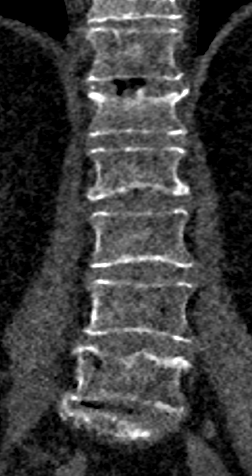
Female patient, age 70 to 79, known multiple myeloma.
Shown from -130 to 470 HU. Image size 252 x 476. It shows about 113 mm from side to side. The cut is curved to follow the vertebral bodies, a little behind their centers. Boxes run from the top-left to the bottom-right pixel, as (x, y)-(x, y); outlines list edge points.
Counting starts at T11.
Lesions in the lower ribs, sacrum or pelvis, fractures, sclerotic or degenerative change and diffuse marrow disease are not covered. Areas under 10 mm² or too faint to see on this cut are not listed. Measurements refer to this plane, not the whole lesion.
Coronal CT reformat of the spine, standard (polyenergetic) image; low-dose, no contrast.
Vertebrae in view: T11 to L5.
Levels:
T11: (88, 0)-(181, 20)
T12: (86, 28)-(182, 80)
L1: (88, 90)-(187, 136)
L2: (88, 147)-(189, 200)
L3: (90, 209)-(192, 267)
L4: (84, 280)-(193, 341)
L5: (67, 347)-(188, 411)
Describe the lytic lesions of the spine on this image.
| Finding | Size | Location |
|---|---|---|
| lytic lesion | 7 by 4 mm | (93, 357)-(101, 371) |